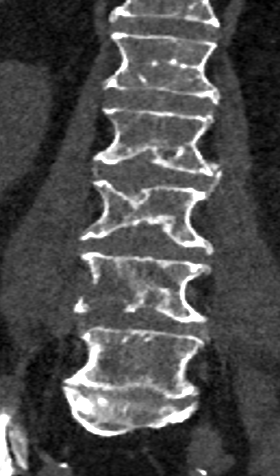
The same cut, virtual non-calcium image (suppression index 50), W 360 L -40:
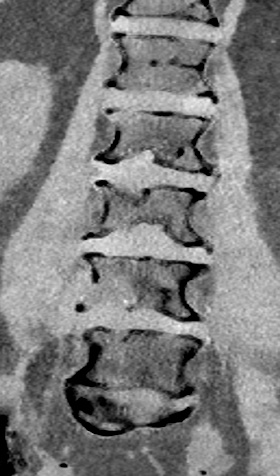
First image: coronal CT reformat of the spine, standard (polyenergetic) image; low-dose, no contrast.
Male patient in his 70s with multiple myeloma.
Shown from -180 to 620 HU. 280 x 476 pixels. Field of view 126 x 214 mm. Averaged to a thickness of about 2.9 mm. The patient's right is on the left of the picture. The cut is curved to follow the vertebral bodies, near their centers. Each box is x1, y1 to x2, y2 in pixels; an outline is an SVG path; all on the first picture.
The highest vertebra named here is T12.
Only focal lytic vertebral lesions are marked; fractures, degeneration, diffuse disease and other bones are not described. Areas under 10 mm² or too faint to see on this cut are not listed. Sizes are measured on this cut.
Levels shown: T12 to L5.
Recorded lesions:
- Focal osteolytic lesion, 12 x 8 mm, at x1=109 y1=203 x2=129 y2=223.
- Focal osteolytic lesion, 23 x 16 mm, seen as 2 separate areas, of which the first was measured, outline M102 262L106 263L105 268L107 270L112 271L118 278L125 281V284L134 293L133 302L128 303L124 307H119L114 305L110 300L91 297L100 278V265Z and outline M148 264H155L163 270L177 284V290L174 291L168 287H164L155 275H149Z.